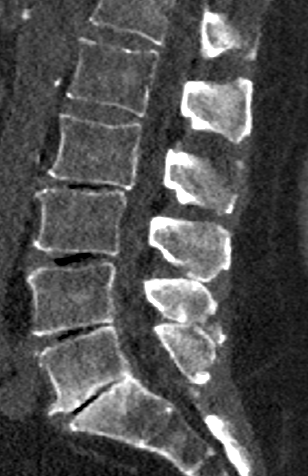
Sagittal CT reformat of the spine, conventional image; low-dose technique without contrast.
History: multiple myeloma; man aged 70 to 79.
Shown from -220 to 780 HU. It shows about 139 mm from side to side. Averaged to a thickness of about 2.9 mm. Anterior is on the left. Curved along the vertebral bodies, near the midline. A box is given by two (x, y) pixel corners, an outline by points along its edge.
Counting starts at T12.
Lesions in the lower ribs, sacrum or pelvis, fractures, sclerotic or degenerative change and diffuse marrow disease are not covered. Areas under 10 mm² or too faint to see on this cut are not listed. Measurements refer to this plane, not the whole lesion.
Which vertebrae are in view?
Vertebrae in view: T12 to L5.
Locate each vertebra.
T12: (90, 0)-(238, 57); L1: (68, 38)-(251, 142); L2: (48, 115)-(234, 212); L3: (33, 189)-(230, 281); L4: (27, 262)-(217, 334); L5: (38, 324)-(223, 412)
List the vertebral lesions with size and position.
No focal lytic lesion is marked on this image.